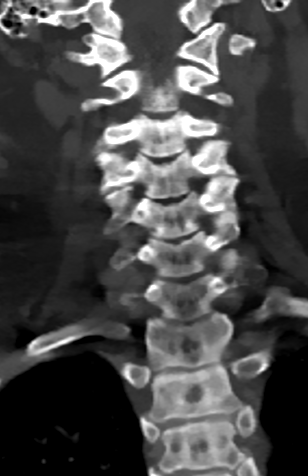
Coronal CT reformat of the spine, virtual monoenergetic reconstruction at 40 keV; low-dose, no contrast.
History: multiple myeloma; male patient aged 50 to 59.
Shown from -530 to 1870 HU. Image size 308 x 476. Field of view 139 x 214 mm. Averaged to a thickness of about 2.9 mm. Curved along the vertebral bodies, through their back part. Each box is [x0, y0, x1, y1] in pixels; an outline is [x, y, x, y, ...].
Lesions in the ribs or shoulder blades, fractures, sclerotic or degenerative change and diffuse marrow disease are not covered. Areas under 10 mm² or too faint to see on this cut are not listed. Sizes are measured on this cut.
Vertebrae in view: C1 to T3.
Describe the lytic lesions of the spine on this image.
Lytic lesion, 4 mm, at [171, 444, 178, 451].
Total: one lytic lesion.